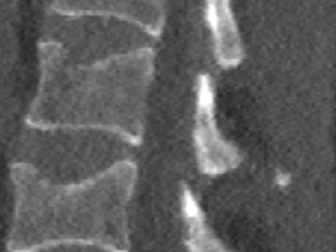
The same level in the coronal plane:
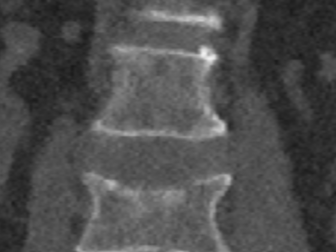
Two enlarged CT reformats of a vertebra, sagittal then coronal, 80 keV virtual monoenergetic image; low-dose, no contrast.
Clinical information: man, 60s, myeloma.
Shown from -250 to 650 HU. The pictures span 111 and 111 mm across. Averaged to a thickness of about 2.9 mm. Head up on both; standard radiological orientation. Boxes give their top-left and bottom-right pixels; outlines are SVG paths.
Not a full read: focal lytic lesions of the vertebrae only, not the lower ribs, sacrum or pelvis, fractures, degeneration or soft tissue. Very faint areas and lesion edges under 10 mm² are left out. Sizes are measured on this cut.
The pictures show the lumbar spine.
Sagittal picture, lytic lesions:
- Partly shown focal lytic lesion, outline M133 0H149L153 7L151 11L157 16L156 19L152 22L136 19L134 17L136 8L131 4Z.
- 8 x 6 mm focal lytic lesion, at x1=41 y1=102 x2=59 y2=122.
- 6 x 4 mm focal lytic lesion, at x1=104 y1=222 x2=115 y2=236.
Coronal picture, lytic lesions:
8 x 6 mm focal lytic lesion, outline M140 109H149L153 120L151 128H142L131 115Z.
10 x 6 mm focal lytic lesion, at x1=169 y1=112 x2=198 y2=133.
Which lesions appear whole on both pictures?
Sagittal x1=41 y1=102 x2=59 y2=122 matches coronal x1=131 y1=109 x2=153 y2=128; AP 6 mm, transverse 7 mm, craniocaudal 7 mm.